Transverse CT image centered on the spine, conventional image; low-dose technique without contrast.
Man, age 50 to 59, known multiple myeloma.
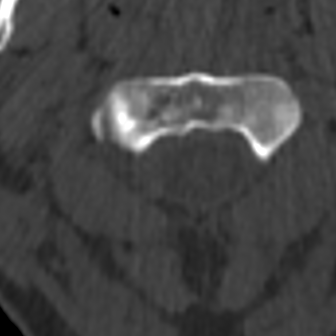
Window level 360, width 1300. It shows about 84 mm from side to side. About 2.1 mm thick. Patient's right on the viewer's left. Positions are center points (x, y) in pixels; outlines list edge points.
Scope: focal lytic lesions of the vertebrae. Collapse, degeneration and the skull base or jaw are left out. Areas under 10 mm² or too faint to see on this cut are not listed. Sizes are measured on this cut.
This is C2.
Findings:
- Focal lytic lesion, 7 x 3 mm, at center (158, 106).